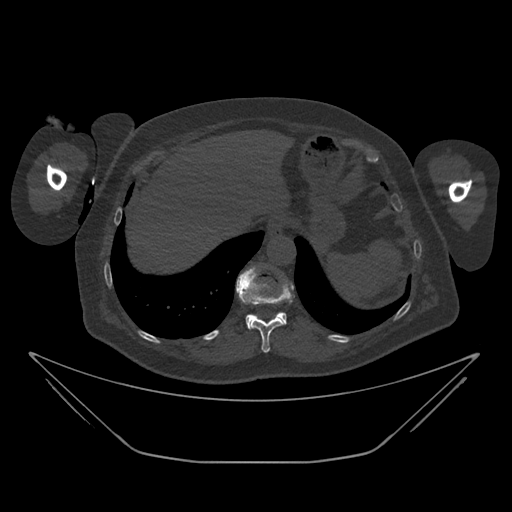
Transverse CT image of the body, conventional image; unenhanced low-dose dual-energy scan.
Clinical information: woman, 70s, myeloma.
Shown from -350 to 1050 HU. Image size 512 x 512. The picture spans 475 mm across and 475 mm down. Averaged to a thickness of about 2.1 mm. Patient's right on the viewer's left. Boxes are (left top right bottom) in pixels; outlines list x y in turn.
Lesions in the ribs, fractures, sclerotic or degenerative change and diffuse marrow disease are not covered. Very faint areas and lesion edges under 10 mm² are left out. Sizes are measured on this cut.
The slice lies in the thoracic spine.
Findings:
No focal lytic lesion is marked on this image.